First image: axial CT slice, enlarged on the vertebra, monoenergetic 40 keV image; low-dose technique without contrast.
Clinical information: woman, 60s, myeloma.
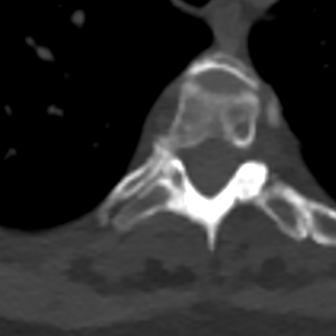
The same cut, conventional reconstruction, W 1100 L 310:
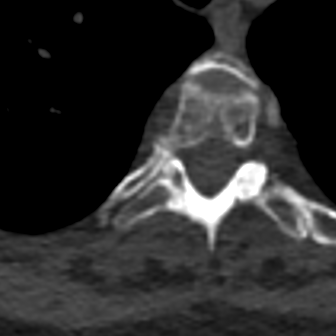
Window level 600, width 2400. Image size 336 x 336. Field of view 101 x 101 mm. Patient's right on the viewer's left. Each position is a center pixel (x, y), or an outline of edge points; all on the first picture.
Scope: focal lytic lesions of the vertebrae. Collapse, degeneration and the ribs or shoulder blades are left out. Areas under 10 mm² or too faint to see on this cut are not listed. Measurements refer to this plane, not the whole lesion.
The slice lies in the thoracic spine.
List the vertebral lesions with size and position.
- 4 x 4 mm focal lytic lesion, at center (242, 128).